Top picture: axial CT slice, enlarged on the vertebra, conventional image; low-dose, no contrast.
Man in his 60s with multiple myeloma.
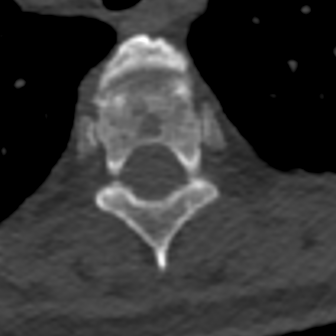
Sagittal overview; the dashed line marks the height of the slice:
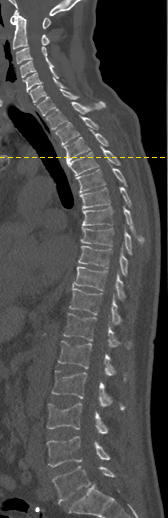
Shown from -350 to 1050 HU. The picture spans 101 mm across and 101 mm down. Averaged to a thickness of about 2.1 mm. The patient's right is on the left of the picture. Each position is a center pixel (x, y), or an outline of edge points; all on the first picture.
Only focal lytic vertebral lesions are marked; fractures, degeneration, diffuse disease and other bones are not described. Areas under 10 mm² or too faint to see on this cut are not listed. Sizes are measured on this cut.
Levels in the slice: T3 and T4.
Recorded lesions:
Focal lytic lesion, 1.1 x 0.8 cm, outline (134, 110) (143, 110) (160, 117) (160, 134) (141, 135) (139, 127) (142, 118) (134, 115).
Summary: one focal lytic lesion.